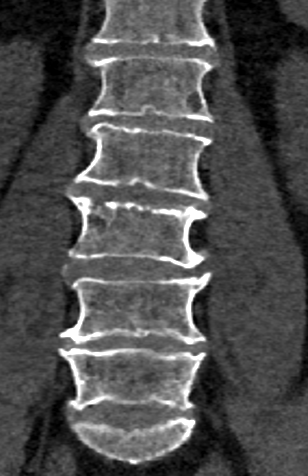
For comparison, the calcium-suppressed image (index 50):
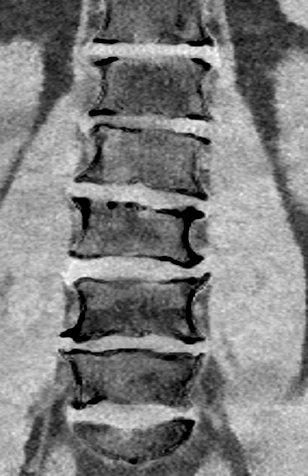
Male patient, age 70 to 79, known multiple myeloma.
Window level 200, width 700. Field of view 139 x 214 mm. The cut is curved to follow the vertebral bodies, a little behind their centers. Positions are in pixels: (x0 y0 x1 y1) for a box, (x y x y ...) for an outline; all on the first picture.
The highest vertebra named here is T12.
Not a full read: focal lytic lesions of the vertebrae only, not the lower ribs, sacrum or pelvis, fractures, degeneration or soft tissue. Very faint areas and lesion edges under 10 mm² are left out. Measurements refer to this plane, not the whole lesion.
Top picture: spine CT, coronal reformat, conventional reconstruction; low-dose, no contrast.
Levels shown: T12 to L5.
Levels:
T12: (93 0 213 45); L1: (89 56 211 120); L2: (76 123 209 198); L3: (69 197 205 267); L4: (61 273 209 342); L5: (59 349 204 409)
Spine lesions on this image:
Lytic lesion, 7 x 5 mm, at (113 85 124 99). Lytic lesion, 9 x 6 mm, at (187 92 200 111). 6 x 3 mm lytic lesion, at (117 163 125 174). 9 x 4 mm lytic lesion, at (89 216 105 228).
Summary: four lytic lesions.